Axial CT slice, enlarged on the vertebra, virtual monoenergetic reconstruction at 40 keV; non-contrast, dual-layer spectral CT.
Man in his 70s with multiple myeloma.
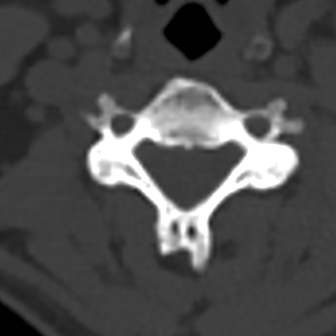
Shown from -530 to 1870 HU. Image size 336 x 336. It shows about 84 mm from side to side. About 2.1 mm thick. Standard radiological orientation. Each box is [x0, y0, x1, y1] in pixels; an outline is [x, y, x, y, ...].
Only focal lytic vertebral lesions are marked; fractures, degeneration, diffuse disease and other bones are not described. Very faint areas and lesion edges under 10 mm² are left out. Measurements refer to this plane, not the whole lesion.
Region: cervical spine.
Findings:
No lytic lesion was outlined on this cut.